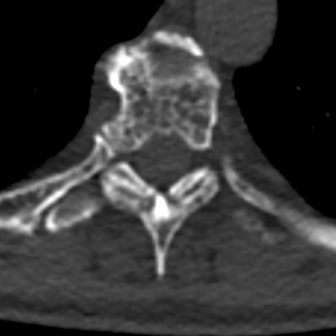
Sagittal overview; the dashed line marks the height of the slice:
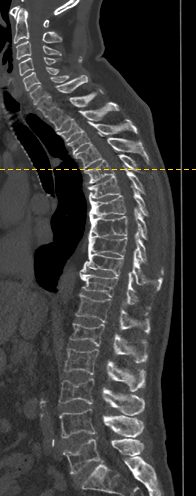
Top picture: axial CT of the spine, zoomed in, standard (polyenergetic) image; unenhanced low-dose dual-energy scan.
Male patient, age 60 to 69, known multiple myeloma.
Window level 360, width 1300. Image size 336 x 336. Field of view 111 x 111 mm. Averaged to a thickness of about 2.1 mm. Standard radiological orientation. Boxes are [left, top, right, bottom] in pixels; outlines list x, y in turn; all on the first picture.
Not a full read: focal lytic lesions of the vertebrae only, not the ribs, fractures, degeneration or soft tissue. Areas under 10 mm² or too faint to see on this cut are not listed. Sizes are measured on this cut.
The slice cuts parts of T4, T5 and T6.
The vertebra's cross-section is at [105, 47, 218, 275].
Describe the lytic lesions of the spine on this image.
Osteolytic lesion, 7 mm, at [136, 88, 148, 109].
Osteolytic lesion, 16 mm, outline [185, 86, 192, 91, 202, 93, 196, 101, 185, 100, 181, 106, 191, 115, 201, 115, 207, 118, 208, 123, 204, 128, 198, 128, 195, 123, 183, 117, 176, 109, 179, 101, 177, 91]; mean about 20 HU.